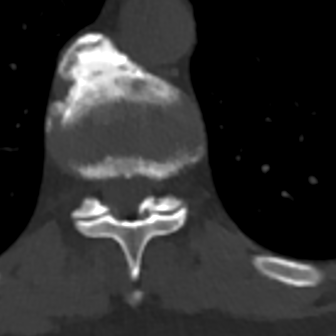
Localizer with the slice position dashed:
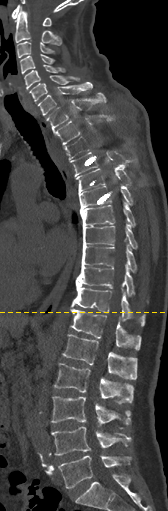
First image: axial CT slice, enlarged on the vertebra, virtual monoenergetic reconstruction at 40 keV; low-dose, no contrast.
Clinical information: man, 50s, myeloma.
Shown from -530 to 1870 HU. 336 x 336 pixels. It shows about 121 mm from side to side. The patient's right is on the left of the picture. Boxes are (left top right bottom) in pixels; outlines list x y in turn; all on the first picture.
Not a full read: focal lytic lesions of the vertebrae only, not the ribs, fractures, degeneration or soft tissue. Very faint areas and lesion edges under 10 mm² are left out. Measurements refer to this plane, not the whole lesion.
The slice cuts parts of T11 and T12.
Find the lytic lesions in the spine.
No focal lytic lesion is marked on this image.